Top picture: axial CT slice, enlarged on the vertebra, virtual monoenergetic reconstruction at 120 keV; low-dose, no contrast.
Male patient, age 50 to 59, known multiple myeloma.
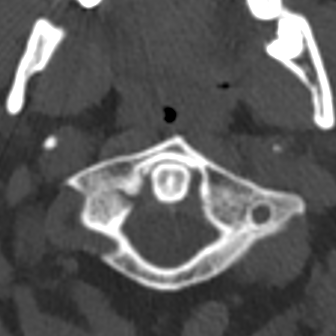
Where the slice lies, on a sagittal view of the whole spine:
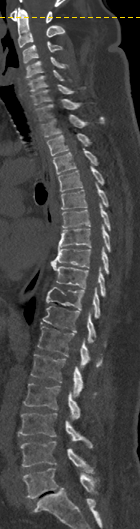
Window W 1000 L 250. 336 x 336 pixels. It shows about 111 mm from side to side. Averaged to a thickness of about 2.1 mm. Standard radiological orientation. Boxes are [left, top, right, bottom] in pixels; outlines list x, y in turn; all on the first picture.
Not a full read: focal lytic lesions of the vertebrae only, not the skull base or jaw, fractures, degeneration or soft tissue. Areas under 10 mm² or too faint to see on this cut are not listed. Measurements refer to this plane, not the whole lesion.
Levels in the slice: C1 and C2.
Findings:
No lytic lesion was outlined on this cut.